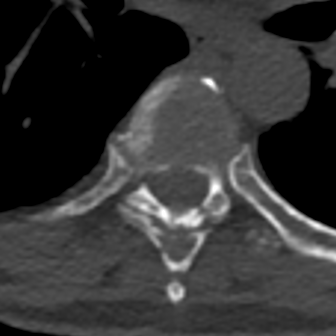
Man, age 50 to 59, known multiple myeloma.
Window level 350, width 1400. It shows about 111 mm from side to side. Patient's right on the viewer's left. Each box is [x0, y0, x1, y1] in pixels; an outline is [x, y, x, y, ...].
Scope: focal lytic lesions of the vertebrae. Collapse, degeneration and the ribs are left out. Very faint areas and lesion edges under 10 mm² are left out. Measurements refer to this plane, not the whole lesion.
Axial CT of the spine, zoomed in, conventional reconstruction; unenhanced low-dose dual-energy scan.
Thoracic spine.
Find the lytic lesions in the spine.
Lytic lesion, 8 x 5 mm, at [171, 239, 191, 258].
In all, one lytic lesion on this image.